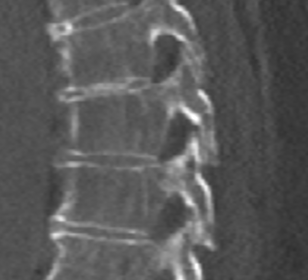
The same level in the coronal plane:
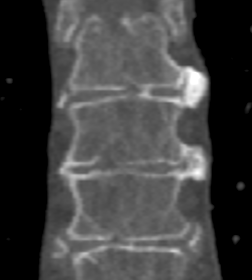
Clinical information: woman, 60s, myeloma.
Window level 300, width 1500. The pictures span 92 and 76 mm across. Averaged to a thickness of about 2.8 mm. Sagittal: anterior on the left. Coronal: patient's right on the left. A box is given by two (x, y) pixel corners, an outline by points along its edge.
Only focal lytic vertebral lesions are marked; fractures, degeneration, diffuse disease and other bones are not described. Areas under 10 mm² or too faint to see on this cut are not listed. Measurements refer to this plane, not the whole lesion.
Two enlarged CT reformats of a vertebra, sagittal then coronal, conventional image; low-dose, no contrast.
Thoracic spine.
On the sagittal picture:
Osteolytic lesion, 14 by 8 mm, outline (83, 101) (94, 101) (105, 106) (99, 135) (91, 145) (81, 139) (78, 113) (81, 109) (79, 104).
Osteolytic lesion, 11 by 7 mm, outline (131, 101) (137, 102) (139, 115) (153, 112) (148, 105) (150, 103) (161, 104) (162, 117) (146, 118) (139, 124) (130, 124) (126, 106).
Osteolytic lesion, 5 by 3 mm, at (119, 259)-(130, 274).
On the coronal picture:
Osteolytic lesion, 12 by 9 mm, seen as 2 separate areas, of which the first was measured, outline (88, 186) (96, 190) (106, 190) (112, 186) (118, 188) (116, 210) (96, 215) (86, 211) and (117, 102)-(132, 114).
Osteolytic lesion, 8 by 5 mm, outline (150, 108) (155, 108) (160, 113) (160, 128) (155, 132) (149, 130) (148, 121) (143, 117).
Osteolytic lesion, 6 by 4 mm, at (83, 262)-(100, 275).
Osteolytic lesion, partly visible, at (155, 262)-(170, 279).
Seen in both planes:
Sagittal (126, 101)-(163, 124) matches coronal (143, 108)-(160, 132); AP 11 mm, transverse 5 mm, craniocaudal 7 mm.